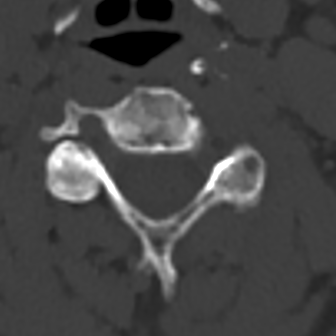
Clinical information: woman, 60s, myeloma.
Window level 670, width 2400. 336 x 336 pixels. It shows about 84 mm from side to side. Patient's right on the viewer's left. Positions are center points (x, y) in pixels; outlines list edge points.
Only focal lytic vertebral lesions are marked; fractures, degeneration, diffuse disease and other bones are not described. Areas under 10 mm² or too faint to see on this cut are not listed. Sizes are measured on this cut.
Axial CT of the spine, zoomed in, monoenergetic 40 keV image; low-dose technique without contrast.
The slice lies in the cervical spine.
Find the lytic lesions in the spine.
No lytic lesion is recorded on this cut.